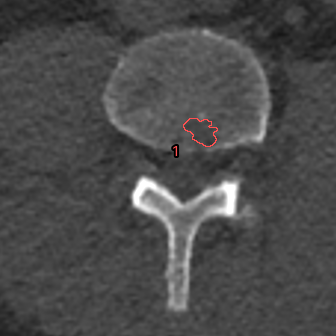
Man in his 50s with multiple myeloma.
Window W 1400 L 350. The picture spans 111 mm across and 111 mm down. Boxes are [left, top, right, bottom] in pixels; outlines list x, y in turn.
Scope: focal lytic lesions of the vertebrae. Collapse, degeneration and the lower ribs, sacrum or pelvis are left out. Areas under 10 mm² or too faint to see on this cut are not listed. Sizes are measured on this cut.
Transverse CT image centered on the spine, conventional reconstruction; low-dose, no contrast.
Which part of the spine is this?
Lumbar spine.
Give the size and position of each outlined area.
1. 11 x 8 mm lytic lesion, at [184, 119, 216, 145]; about 30 HU inside.